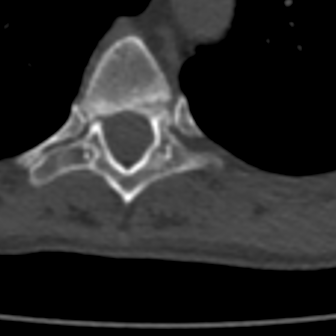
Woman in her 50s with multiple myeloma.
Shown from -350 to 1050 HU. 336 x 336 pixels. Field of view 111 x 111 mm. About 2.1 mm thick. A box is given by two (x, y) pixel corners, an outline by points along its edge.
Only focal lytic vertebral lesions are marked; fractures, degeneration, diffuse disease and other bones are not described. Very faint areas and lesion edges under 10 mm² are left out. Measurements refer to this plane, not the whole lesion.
Axial CT of the spine, zoomed in, standard (polyenergetic) image; low-dose technique without contrast.
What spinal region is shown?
The slice lies in the thoracic spine.
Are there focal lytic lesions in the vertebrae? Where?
No lytic lesion is recorded on this cut.